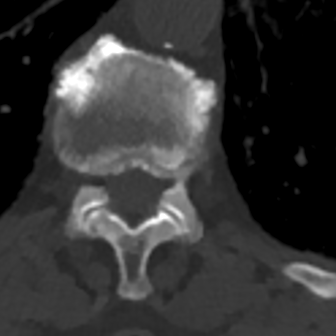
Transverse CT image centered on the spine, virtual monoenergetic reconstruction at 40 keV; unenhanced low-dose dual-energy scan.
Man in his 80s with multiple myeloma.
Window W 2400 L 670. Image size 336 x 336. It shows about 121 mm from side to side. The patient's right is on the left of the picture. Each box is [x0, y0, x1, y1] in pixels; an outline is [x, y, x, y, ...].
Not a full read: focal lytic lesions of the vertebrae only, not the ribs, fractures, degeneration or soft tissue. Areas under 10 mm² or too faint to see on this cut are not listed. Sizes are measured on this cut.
The slice lies in the thoracic spine.
Spine lesions on this image:
No focal lytic lesion is marked on this image.